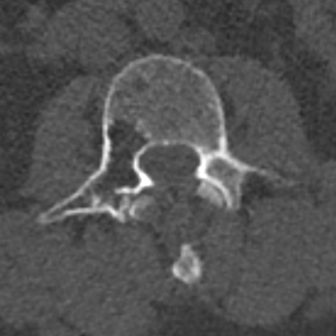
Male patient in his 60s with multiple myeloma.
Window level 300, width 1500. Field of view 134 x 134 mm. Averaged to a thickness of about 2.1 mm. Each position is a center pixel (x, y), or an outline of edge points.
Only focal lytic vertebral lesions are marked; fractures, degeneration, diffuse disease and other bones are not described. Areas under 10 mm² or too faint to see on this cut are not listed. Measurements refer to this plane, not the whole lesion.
Axial CT of the spine, zoomed in, standard (polyenergetic) image; non-contrast, dual-layer spectral CT.
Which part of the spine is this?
The slice lies in the lumbar spine.
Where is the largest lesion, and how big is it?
Focal osteolytic lesion, 31 x 16 mm, outline (116, 120) (123, 120) (132, 125) (141, 134) (145, 143) (131, 152) (128, 161) (136, 181) (132, 185) (116, 185) (112, 188) (111, 194) (105, 196) (101, 190) (95, 191) (94, 188) (96, 184) (102, 182) (110, 169) (112, 162) (110, 128).
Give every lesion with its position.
Focal osteolytic lesion, 31 x 16 mm, outline (116, 120) (123, 120) (132, 125) (141, 134) (145, 143) (131, 152) (128, 161) (136, 181) (132, 185) (116, 185) (112, 188) (111, 194) (105, 196) (101, 190) (95, 191) (94, 188) (96, 184) (102, 182) (110, 169) (112, 162) (110, 128).
Focal osteolytic lesion, 6 x 4 mm, at center (141, 84).